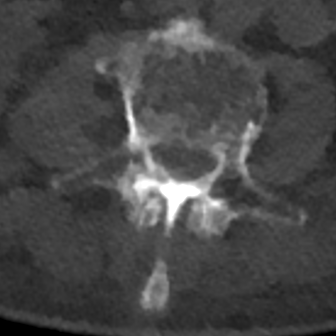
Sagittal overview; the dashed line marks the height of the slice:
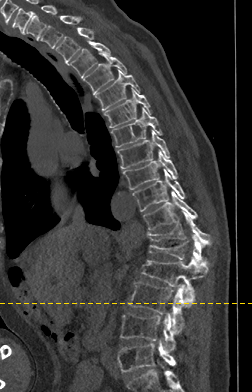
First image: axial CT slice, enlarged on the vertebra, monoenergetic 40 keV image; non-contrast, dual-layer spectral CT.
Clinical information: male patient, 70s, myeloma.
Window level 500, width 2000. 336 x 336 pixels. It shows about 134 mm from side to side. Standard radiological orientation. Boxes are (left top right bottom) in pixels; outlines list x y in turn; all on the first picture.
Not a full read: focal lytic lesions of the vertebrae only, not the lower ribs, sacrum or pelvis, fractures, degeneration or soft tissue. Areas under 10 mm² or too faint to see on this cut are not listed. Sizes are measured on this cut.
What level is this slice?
The slice cuts parts of L2 and L3.
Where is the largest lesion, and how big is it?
4.8 x 2.3 cm focal lytic lesion, in 2 parts (size of the first), outline (211 57 223 57 228 67 241 67 253 79 253 92 240 100 224 100 221 112 214 114 206 114 195 106 177 112 158 112 151 101 137 103 142 94 152 89 152 79 143 79 148 74 156 78 168 59 182 65 189 62 193 70 204 68) and (250 108 261 122).
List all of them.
4.8 x 2.3 cm focal lytic lesion, in 2 parts (size of the first), outline (211 57 223 57 228 67 241 67 253 79 253 92 240 100 224 100 221 112 214 114 206 114 195 106 177 112 158 112 151 101 137 103 142 94 152 89 152 79 143 79 148 74 156 78 168 59 182 65 189 62 193 70 204 68) and (250 108 261 122).
0.9 x 0.7 cm focal lytic lesion, at (221 179 239 197).